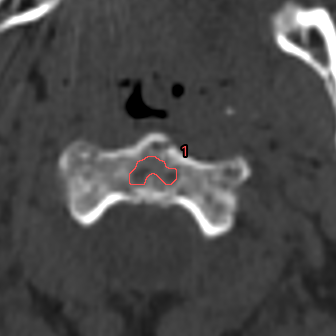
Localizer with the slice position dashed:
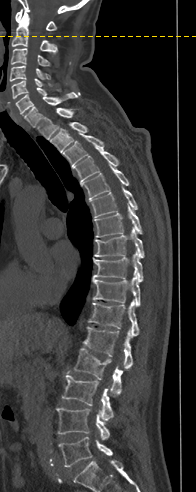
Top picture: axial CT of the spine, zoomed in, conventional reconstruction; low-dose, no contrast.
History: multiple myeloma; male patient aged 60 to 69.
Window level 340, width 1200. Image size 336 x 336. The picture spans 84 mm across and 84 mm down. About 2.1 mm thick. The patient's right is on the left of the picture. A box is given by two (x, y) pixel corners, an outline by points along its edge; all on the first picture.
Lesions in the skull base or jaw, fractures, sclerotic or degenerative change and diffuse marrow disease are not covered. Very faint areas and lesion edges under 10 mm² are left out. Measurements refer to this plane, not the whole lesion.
The slice passes through C2.
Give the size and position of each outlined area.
1. Focal lytic lesion, 1.2 x 0.7 cm, at (130, 157)-(175, 183).